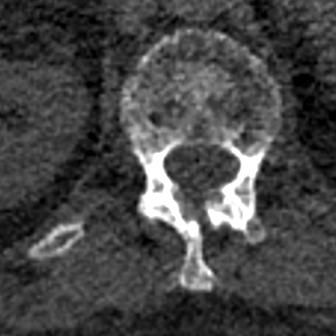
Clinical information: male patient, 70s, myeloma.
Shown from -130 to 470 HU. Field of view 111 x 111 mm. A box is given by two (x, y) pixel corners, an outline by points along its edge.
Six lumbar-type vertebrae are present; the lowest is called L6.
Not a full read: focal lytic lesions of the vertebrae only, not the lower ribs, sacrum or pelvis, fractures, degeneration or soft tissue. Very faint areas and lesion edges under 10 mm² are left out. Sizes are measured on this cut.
Axial CT of the spine, zoomed in, conventional reconstruction; non-contrast, dual-layer spectral CT.
Region: thoracic and lumbar spine.
The vertebra's cross-section is at (122, 29)-(281, 241).
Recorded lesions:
| Label | Size on this cut | Position |
|---|---|---|
| osteolytic lesion | 4 mm | (149, 112)-(160, 123) |
| osteolytic lesion | 15 mm | outline (180, 47) (206, 50) (207, 56) (196, 61) (181, 61) (177, 58) (166, 58) (161, 54) (162, 51) (176, 53) |
| osteolytic lesion | 12 mm | outline (218, 59) (247, 59) (251, 75) (245, 76) (242, 81) (233, 81) (229, 72) (217, 62) |